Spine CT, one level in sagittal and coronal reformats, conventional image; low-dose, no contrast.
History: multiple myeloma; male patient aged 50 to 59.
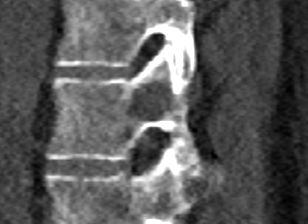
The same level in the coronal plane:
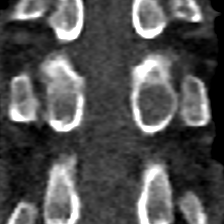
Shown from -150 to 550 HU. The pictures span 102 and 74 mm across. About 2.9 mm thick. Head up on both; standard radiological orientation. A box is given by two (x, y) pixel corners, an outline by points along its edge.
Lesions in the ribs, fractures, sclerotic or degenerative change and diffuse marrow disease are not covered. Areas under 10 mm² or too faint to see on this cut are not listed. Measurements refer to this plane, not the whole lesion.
The pictures show the thoracic spine.
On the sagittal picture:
- 8 x 4 mm focal lytic lesion, at (111, 21)-(133, 35).
- 16 x 12 mm focal lytic lesion, at (129, 83)-(172, 120); about 40 HU inside.
- 9 x 6 mm focal lytic lesion, outline (117, 191) (122, 194) (122, 201) (128, 208) (127, 213) (121, 218) (106, 204) (106, 201) (112, 199).
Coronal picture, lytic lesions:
13 x 10 mm focal lytic lesion, at (139, 88)-(170, 123); about 50 HU inside.
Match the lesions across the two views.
The lesion at (129, 83)-(172, 120) (sagittal) is the one at (139, 88)-(170, 123) (coronal): 14 mm front to back, 10 mm side to side, 12 mm tall.